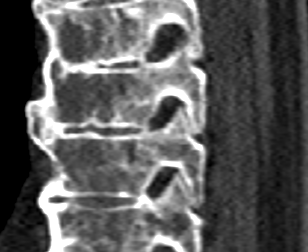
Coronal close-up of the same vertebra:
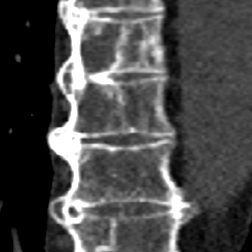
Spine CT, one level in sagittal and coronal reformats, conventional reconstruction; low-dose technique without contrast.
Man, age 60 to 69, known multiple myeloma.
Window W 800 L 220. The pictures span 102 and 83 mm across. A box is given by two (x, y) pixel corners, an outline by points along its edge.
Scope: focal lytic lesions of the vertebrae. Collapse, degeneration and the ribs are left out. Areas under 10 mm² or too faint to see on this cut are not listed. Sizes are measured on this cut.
Thoracic spine.
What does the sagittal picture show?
Focal lytic lesion, 17 x 14 mm, at (60, 19)-(101, 60). Focal lytic lesion, 27 x 16 mm, outline (72, 75) (85, 79) (129, 77) (133, 83) (128, 85) (124, 94) (110, 98) (109, 118) (99, 119) (99, 110) (92, 107) (82, 120) (72, 122) (61, 119) (60, 107) (54, 97) (54, 87) (58, 80) (64, 81). 16 x 12 mm focal lytic lesion, at (54, 140)-(101, 176).
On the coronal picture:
Focal lytic lesion, partly visible, at (78, 0)-(117, 6). 18 x 11 mm focal lytic lesion, at (81, 24)-(120, 70). Focal lytic lesion, 12 x 5 mm, at (128, 25)-(142, 61). 16 x 12 mm focal lytic lesion, seen as 2 separate areas, of which the first was measured, (78, 86)-(114, 132) and (124, 87)-(156, 127). 29 x 16 mm focal lytic lesion, outline (149, 148) (156, 150) (156, 167) (165, 188) (162, 195) (154, 195) (149, 190) (146, 196) (141, 187) (128, 194) (111, 185) (105, 186) (99, 176) (85, 178) (81, 175) (84, 164) (96, 155) (105, 152) (111, 158) (118, 151) (141, 151) (142, 157) (147, 160) (146, 150). Focal lytic lesion, partly visible, at (116, 219)-(168, 251).
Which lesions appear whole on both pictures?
Sagittal (60, 19)-(101, 60) matches coronal (81, 24)-(120, 70); AP 14 mm, transverse 13 mm, craniocaudal 15 mm.
The lesion at (54, 140)-(101, 176) (sagittal) is the one at (81, 148)-(165, 196) (coronal): 16 mm front to back, 28 mm side to side, 16 mm tall.